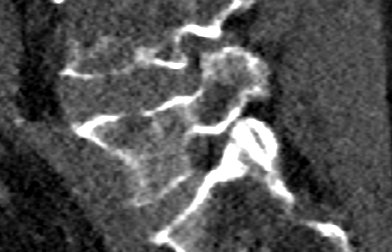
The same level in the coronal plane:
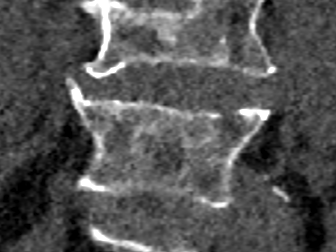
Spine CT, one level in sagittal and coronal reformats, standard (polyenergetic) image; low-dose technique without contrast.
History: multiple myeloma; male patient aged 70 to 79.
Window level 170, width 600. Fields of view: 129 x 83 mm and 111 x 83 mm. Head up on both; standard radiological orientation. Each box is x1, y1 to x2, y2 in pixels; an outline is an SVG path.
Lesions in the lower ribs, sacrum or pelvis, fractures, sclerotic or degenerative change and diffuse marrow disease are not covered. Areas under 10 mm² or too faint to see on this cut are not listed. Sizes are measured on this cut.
The pictures show the lumbar spine.
Centered on L5. Neighbors in view: L4.
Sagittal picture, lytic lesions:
[{"label": "lytic lesion", "size": "partly shown", "location": "in 2 parts, outline M131 0H180L178 5L186 16L179 25L166 32V41L172 45L167 59L158 56L164 48V41L144 44L140 38H135L131 21L126 18L131 13Z and outline M66 0H110L113 4L110 10L113 14L110 17L112 26L109 33L99 36L90 47L83 48L75 37V19L65 5Z"},
{"label": "lytic lesion", "size": "16 x 10 mm", "location": "outline M129 114L149 117L151 125L147 130V138L132 148H121L110 142L105 133L117 129L120 119Z"}]
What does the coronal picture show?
[{"label": "lytic lesion", "size": "15 x 8 mm", "location": "outline M123 26L128 28L144 26L154 30L159 44L153 55L138 50L132 43L121 40L116 31Z"},
{"label": "lytic lesion", "size": "partly shown", "location": "outline M229 0H242L248 8V20L242 30L235 34L232 33L233 28L227 20L221 22L217 20V12L224 10Z"},
{"label": "lytic lesion", "size": "12 x 9 mm", "location": "outline M172 141L180 143L183 149V160L179 169L163 173L155 168V154L164 143Z"},
{"label": "lytic lesion", "size": "11 x 10 mm", "location": "outline M224 113L239 115L248 127L230 146L222 144L219 138L220 130L217 123Z"}]
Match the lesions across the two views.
The lesion at x1=105 y1=114 x2=151 y2=148 (sagittal) is the one at x1=217 y1=113 x2=248 y2=146 (coronal): 15 mm front to back, 10 mm side to side, 11 mm tall.